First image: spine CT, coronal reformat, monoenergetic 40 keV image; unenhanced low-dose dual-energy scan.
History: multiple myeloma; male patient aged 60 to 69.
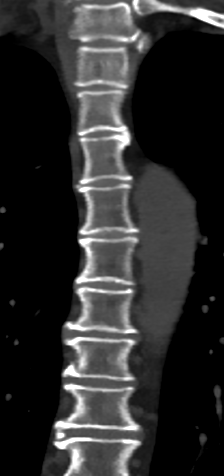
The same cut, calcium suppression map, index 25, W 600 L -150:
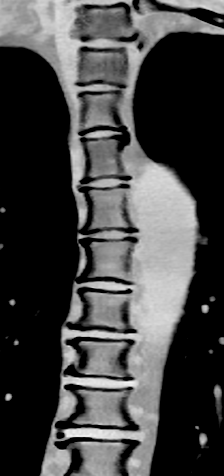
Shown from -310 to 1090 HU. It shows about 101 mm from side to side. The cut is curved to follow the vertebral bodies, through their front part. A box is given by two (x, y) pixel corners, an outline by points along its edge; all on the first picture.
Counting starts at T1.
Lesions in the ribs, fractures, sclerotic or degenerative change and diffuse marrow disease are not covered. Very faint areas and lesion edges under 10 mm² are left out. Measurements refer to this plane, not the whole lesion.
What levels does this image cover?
Vertebrae in view: T1 to T10.
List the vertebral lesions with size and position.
6 x 4 mm focal lytic lesion, at (94, 64)-(102, 76).
9 x 6 mm focal lytic lesion, at (109, 210)-(125, 225).
12 x 9 mm focal lytic lesion, at (97, 257)-(123, 276).
6 x 4 mm focal lytic lesion, at (107, 299)-(116, 308).
Partly shown focal lytic lesion, at (83, 443)-(116, 475).